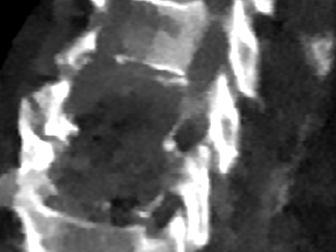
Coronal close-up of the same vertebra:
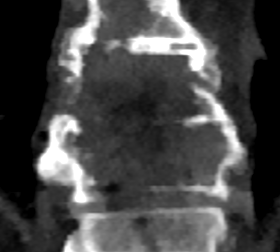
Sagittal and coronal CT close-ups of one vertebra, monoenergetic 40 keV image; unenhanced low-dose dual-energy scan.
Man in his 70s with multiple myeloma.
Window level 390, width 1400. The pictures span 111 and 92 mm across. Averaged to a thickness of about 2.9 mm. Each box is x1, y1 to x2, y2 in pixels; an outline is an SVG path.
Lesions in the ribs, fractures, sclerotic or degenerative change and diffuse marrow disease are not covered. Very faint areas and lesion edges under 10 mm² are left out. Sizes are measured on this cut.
Region: thoracic spine.
Centered on T10. Neighbors in view: T8, T9, T11 and T12.
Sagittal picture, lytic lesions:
- Osteolytic lesion, partly visible, at x1=96 y1=0 x2=132 y2=52.
- Osteolytic lesion, 51 x 36 mm, outline M81 70L147 77L180 92L174 123L160 142L153 198L140 195L138 205L120 207L105 196L78 194L70 183H57L66 167L84 172L90 167L87 156L63 153L81 131L75 116L84 110L66 107Z.
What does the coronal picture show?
Osteolytic lesion, partly visible, at x1=98 y1=0 x2=152 y2=37.
Osteolytic lesion, 55 x 45 mm, outline M85 55L127 62L186 56L187 70L199 81L191 90L202 111L181 119L182 126L212 123L226 140L205 146L188 163L190 177L174 185L103 192L108 181L86 170L93 153L67 143L69 133L74 142L82 131L78 116L89 97L82 92Z.
Osteolytic lesion, 5 x 4 mm, at x1=135 y1=215 x2=146 y2=229.
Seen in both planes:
Sagittal x1=57 y1=70 x2=180 y2=207 matches coronal x1=67 y1=55 x2=226 y2=192; AP 41 mm, transverse 53 mm, craniocaudal 45 mm.